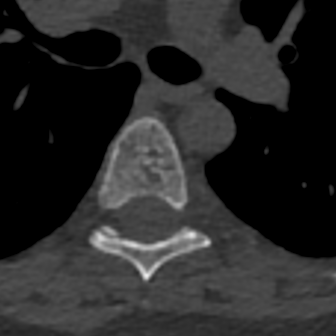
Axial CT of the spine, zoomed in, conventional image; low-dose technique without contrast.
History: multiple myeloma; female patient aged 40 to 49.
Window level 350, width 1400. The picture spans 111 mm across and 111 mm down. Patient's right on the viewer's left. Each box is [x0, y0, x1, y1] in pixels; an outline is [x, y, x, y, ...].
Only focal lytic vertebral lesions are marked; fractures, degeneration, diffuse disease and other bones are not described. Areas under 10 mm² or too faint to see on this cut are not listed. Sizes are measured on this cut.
The slice lies in the thoracic spine.
Findings:
| Label | Size on this cut | Position |
|---|---|---|
| focal osteolytic lesion | 7 mm | [143, 167, 159, 183] |